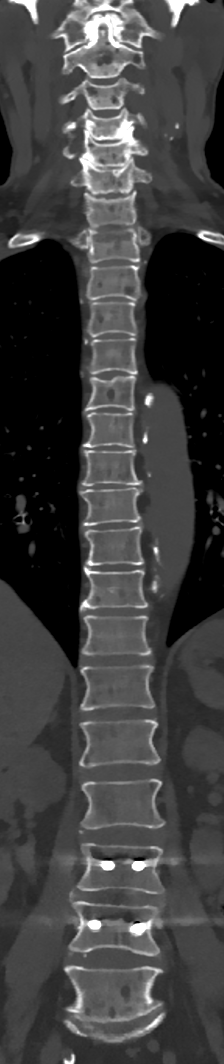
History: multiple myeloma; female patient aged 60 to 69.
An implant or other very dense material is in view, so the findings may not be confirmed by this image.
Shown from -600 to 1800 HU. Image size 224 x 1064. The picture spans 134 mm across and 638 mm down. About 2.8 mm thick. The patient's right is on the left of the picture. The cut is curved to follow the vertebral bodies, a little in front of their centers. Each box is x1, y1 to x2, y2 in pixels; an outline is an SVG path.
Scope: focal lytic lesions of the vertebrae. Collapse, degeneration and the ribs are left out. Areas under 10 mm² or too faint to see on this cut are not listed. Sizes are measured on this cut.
Coronal reconstruction of a spine CT, virtual monoenergetic reconstruction at 40 keV; non-contrast, dual-layer spectral CT.
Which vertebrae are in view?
Levels shown: C1 to L5.
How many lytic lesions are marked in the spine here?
Twelve lytic lesions.
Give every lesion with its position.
11 x 8 mm lytic lesion, at x1=96 y1=51 x2=112 y2=65.
7 x 5 mm lytic lesion, at x1=87 y1=87 x2=96 y2=95.
5 x 4 mm lytic lesion, at x1=111 y1=96 x2=117 y2=103.
5 x 3 mm lytic lesion, at x1=109 y1=205 x2=114 y2=211.
6 x 5 mm lytic lesion, at x1=124 y1=287 x2=133 y2=294.
8 x 5 mm lytic lesion, at x1=95 y1=310 x2=103 y2=322.
7 x 5 mm lytic lesion, at x1=107 y1=389 x2=114 y2=400.
8 x 5 mm lytic lesion, at x1=122 y1=387 x2=129 y2=399.
12 x 6 mm lytic lesion, at x1=118 y1=462 x2=129 y2=479.
6 x 3 mm lytic lesion, at x1=119 y1=589 x2=124 y2=597.
6 x 4 mm lytic lesion, at x1=108 y1=1008 x2=114 y2=1016.
11 x 5 mm lytic lesion, at x1=121 y1=984 x2=129 y2=1001.